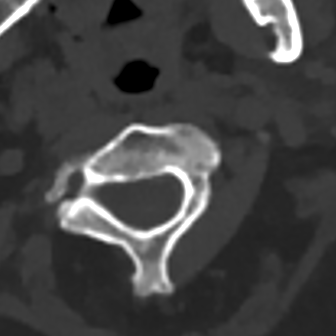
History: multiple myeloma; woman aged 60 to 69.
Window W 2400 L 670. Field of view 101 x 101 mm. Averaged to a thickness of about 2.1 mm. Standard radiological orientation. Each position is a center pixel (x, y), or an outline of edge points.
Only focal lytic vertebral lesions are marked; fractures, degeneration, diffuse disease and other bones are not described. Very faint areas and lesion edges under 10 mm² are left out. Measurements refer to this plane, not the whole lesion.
Axial CT of the spine, zoomed in, monoenergetic 40 keV image; low-dose, no contrast.
Level: C2.
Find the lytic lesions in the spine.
- 10 x 5 mm focal lytic lesion, in 2 parts (size of the first), outline (132, 133) (143, 133) (154, 137) (155, 140) (150, 145) (127, 148) (123, 142) and center (168, 144).